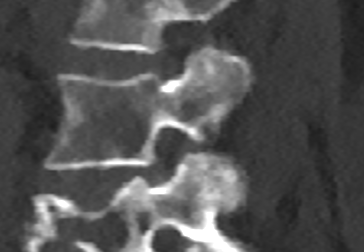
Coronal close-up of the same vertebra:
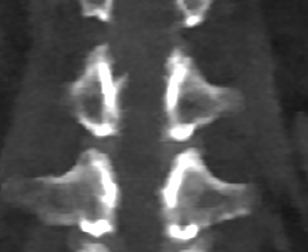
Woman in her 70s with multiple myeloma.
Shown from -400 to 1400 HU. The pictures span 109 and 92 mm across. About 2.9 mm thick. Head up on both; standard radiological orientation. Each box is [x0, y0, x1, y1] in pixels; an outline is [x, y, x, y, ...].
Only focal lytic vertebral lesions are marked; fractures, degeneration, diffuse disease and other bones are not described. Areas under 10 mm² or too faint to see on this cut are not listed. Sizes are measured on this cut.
Spine CT, one level in sagittal and coronal reformats, monoenergetic 40 keV image; non-contrast, dual-layer spectral CT.
The pictures show the lumbar spine.
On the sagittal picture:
20 mm focal osteolytic lesion, outline [123, 97, 128, 99, 128, 107, 144, 119, 144, 142, 139, 150, 127, 157, 106, 140, 102, 144, 102, 155, 95, 157, 90, 148, 99, 127, 93, 123, 90, 112, 94, 110, 98, 116, 105, 112, 111, 114, 119, 109, 119, 102]. 12 mm focal osteolytic lesion, outline [207, 95, 212, 98, 203, 105, 201, 115, 186, 121, 180, 119, 178, 107, 182, 100]. Partly visible focal osteolytic lesion, seen as 2 separate areas, outline [108, 212, 116, 213, 125, 222, 127, 235, 121, 244, 115, 241, 108, 251, 102, 251, 94, 241, 85, 241, 76, 235, 66, 247, 78, 251, 41, 251, 46, 242, 60, 238, 57, 232, 59, 218, 81, 218, 88, 224, 104, 218] and [136, 216, 148, 231].
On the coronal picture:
Focal osteolytic lesion, 7 mm, outline [86, 94, 97, 94, 101, 99, 101, 107, 95, 115, 83, 110, 83, 96]. Focal osteolytic lesion, 10 mm, outline [204, 190, 214, 190, 228, 199, 212, 207, 198, 208, 197, 202].
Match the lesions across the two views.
The lesion at [178, 95, 212, 121] (sagittal) is the one at [83, 94, 101, 115] (coronal): 10 mm front to back, 6 mm side to side, 8 mm tall.